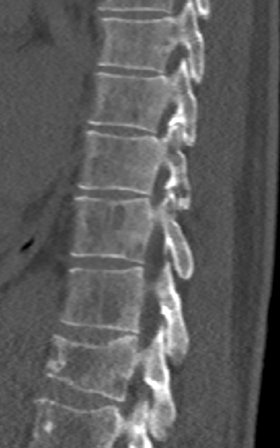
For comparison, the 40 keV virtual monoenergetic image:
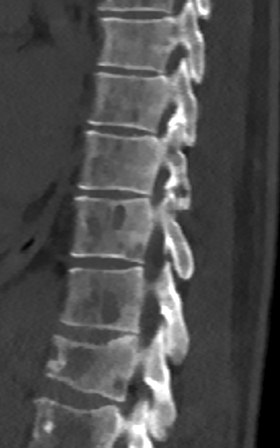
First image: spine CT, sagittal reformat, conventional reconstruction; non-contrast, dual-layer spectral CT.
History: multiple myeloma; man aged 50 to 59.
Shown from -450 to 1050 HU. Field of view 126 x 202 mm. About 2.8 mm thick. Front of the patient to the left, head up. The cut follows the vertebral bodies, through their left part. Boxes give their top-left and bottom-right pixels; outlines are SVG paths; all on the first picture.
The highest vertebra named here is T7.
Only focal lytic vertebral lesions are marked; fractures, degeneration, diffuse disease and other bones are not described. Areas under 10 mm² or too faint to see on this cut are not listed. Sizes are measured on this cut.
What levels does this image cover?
Vertebrae in view: T7 to L2.
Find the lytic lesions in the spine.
- Focal osteolytic lesion, partly visible, at x1=143 y1=0 x2=150 y2=6.
- Focal osteolytic lesion, 5 x 3 mm, at x1=104 y1=114 x2=113 y2=120.
- Focal osteolytic lesion, 6 x 3 mm, at x1=132 y1=109 x2=138 y2=121.
- Focal osteolytic lesion, 6 x 3 mm, at x1=93 y1=158 x2=100 y2=169.
- Focal osteolytic lesion, 5 x 3 mm, at x1=104 y1=166 x2=113 y2=173.
- Focal osteolytic lesion, 14 x 6 mm, seen as 2 separate areas, of which the first was measured, x1=87 y1=211 x2=101 y2=241 and x1=112 y1=206 x2=123 y2=229; attenuation near 60 HU.
- Focal osteolytic lesion, 18 x 13 mm, outline M95 289L101 301L104 298V290L112 292L115 295L119 308V316L113 322L103 321L102 305L100 302L97 306L88 309L83 307V300L90 301L91 293Z; attenuation near 50 HU.
- Focal osteolytic lesion, 17 x 13 mm, outline M80 346L90 349L94 353V360L82 376L73 379L63 374V369L67 363V347L71 349Z; attenuation near 50 HU.
- Focal osteolytic lesion, 5 x 4 mm, at x1=114 y1=380 x2=123 y2=391.
- Focal osteolytic lesion, partly visible, outline M57 406L65 409L67 413H73L76 417L90 413L92 447H52V430L56 425L54 408Z; attenuation near 50 HU.